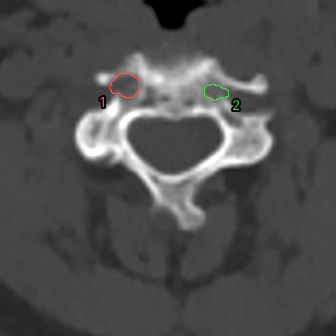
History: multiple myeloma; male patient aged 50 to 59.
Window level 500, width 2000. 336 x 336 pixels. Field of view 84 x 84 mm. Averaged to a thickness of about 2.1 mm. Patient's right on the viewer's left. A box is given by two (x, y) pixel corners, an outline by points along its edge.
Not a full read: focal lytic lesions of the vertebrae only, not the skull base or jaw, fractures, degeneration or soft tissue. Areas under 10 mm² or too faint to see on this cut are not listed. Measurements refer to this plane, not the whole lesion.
Axial CT slice, enlarged on the vertebra, 40 keV virtual monoenergetic image; low-dose, no contrast.
The slice lies in the cervical spine.
The slice passes through C3.
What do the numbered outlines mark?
1. 7 mm osteolytic lesion, outline (121, 74) (137, 79) (138, 88) (132, 96) (112, 91) (112, 82).
2. 6 mm osteolytic lesion, at (205, 85)-(227, 99).